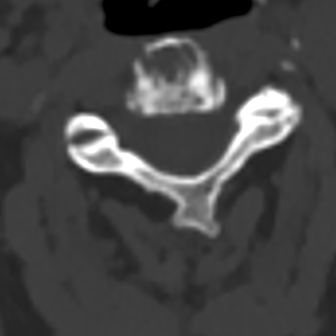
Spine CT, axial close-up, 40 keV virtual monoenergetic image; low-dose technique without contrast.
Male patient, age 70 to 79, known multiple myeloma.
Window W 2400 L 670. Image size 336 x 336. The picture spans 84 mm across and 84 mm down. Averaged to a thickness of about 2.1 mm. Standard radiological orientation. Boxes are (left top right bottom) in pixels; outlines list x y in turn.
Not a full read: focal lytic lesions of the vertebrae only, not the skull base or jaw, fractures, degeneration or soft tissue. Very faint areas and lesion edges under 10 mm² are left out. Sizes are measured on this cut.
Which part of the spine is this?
The slice lies in the cervical spine.
Vertebra: (68 35 302 236).
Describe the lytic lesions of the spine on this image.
- Focal osteolytic lesion, 14 mm, at (142 47 196 81).